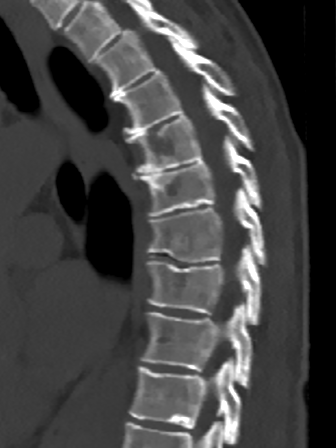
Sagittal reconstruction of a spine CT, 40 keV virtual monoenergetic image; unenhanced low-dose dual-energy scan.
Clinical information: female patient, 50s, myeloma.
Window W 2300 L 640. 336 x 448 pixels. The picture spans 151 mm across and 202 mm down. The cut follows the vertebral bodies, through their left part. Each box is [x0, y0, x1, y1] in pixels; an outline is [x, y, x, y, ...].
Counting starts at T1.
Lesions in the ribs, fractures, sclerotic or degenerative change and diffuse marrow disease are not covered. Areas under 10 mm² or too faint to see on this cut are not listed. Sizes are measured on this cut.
Levels shown: T1 to T11.
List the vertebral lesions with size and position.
- Focal osteolytic lesion, 14 x 10 mm, at [147, 134, 174, 156].
- Focal osteolytic lesion, 8 x 6 mm, at [166, 180, 180, 195].
- Focal osteolytic lesion, 7 x 5 mm, at [174, 274, 185, 287].
- Focal osteolytic lesion, 9 x 6 mm, at [158, 327, 174, 342].